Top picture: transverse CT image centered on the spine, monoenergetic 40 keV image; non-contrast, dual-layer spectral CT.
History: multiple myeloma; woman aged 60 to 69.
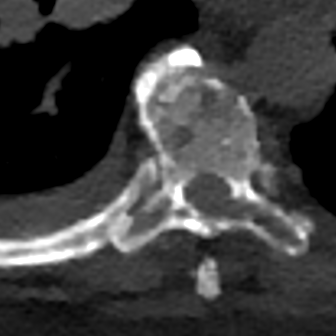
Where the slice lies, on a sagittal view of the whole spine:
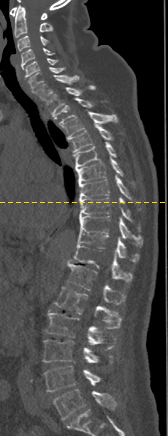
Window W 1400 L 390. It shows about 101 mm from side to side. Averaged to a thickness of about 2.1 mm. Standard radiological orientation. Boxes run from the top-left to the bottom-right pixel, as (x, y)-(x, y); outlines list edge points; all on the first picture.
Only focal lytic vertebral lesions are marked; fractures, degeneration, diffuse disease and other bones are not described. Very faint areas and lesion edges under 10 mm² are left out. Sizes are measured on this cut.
The slice cuts parts of T7 and T8.
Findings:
| Finding | Size | Location |
|---|---|---|
| osteolytic lesion | 10 mm | (163, 125)-(194, 147) |
| osteolytic lesion | 9 mm | (199, 86)-(217, 116) |